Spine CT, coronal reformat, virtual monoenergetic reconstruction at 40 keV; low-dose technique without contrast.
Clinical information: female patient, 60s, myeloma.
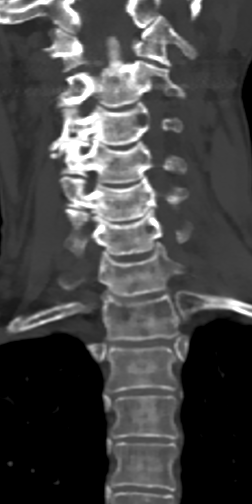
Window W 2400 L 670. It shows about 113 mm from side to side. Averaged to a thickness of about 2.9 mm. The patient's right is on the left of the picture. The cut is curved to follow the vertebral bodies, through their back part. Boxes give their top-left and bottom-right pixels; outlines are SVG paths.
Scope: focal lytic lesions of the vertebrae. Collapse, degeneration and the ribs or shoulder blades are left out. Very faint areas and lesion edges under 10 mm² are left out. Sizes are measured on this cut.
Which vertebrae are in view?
The image shows C1 to T5.
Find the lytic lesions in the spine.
- 6 mm osteolytic lesion, at x1=137 y1=114 x2=147 y2=126.
- 4 mm osteolytic lesion, at x1=146 y1=225 x2=153 y2=232.
- 7 mm osteolytic lesion, at x1=159 y1=257 x2=171 y2=269.
- 8 mm osteolytic lesion, at x1=116 y1=306 x2=131 y2=321.
- 9 mm osteolytic lesion, at x1=153 y1=301 x2=171 y2=316.